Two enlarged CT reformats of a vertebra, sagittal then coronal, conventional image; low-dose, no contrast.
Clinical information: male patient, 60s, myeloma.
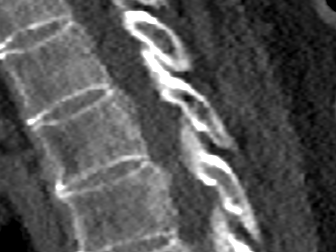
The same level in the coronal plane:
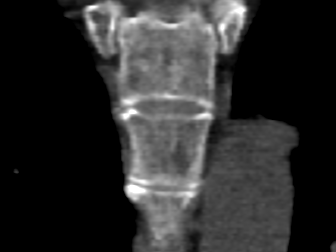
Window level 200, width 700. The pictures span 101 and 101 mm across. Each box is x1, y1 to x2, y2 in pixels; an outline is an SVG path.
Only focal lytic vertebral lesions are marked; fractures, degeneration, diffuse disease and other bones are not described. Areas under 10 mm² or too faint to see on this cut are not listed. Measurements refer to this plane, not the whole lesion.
Region: thoracic spine.
Centered on T5. Neighbors in view: T3, T4, T6 and T7.
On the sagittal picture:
13 x 6 mm lytic lesion, outline M54 137L73 142L76 148V172L66 170L62 153L50 145V139Z.
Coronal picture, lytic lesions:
10 x 6 mm lytic lesion, at x1=171 y1=142 x2=189 y2=173.
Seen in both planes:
The lesion at x1=50 y1=137 x2=77 y2=172 (sagittal) is the one at x1=171 y1=142 x2=189 y2=173 (coronal): 8 mm front to back, 6 mm side to side, 11 mm tall.